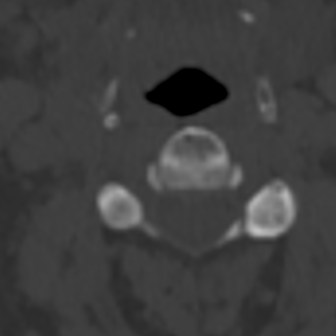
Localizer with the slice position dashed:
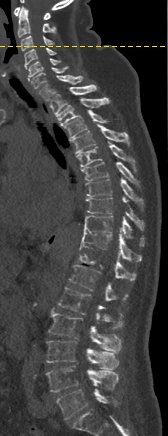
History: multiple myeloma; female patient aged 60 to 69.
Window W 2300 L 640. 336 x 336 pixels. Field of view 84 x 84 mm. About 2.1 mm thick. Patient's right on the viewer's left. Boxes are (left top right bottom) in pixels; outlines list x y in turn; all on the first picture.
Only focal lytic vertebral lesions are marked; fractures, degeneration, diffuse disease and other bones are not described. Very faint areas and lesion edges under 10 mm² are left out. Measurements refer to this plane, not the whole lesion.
Top picture: axial CT slice, enlarged on the vertebra, conventional reconstruction; low-dose technique without contrast.
The slice cuts parts of C3 and C4.
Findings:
No lytic lesion is recorded on this cut.